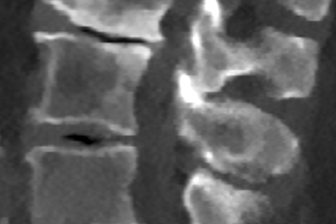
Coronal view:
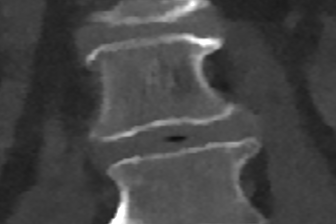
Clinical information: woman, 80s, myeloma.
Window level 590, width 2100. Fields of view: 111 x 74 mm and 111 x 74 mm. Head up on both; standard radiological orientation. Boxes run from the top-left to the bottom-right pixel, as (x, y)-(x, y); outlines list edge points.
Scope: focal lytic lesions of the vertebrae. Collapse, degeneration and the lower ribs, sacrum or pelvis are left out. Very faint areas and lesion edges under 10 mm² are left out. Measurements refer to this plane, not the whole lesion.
Two enlarged CT reformats of a vertebra, sagittal then coronal, monoenergetic 40 keV image; non-contrast, dual-layer spectral CT.
The pictures show the lumbar spine.
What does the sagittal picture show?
| Label | Size on this cut | Position |
|---|---|---|
| lytic lesion | 12 x 9 mm | outline (66, 65) (71, 69) (79, 68) (81, 78) (88, 86) (79, 91) (58, 91) (57, 71) |
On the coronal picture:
| Label | Size on this cut | Position |
|---|---|---|
| lytic lesion | 6 x 3 mm | (157, 55)-(167, 72) |
| lytic lesion | 9 x 7 mm | outline (180, 67) (188, 70) (193, 78) (189, 92) (171, 90) (174, 86) (173, 70) |
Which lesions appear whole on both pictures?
Sagittal (57, 65)-(88, 91) matches coronal (171, 67)-(193, 92); AP 10 mm, transverse 7 mm, craniocaudal 9 mm.